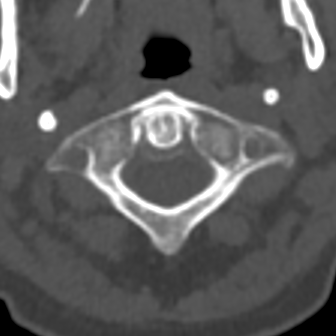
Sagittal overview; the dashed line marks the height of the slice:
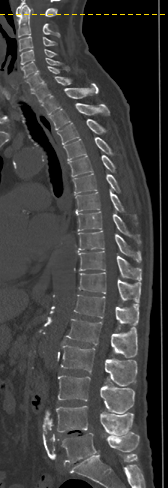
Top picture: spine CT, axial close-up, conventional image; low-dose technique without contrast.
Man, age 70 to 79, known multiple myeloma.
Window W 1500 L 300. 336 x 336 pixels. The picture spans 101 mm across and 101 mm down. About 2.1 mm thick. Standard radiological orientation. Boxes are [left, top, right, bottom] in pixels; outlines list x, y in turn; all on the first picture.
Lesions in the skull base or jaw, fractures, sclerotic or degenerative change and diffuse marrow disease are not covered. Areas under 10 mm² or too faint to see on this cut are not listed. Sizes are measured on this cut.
Levels in the slice: C1 and C2.
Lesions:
No lytic lesion is recorded on this cut.